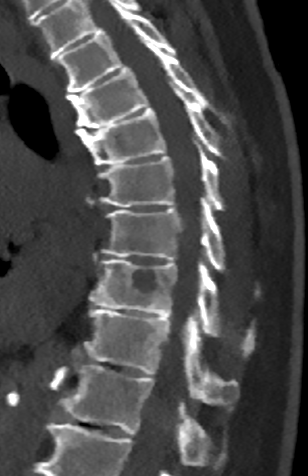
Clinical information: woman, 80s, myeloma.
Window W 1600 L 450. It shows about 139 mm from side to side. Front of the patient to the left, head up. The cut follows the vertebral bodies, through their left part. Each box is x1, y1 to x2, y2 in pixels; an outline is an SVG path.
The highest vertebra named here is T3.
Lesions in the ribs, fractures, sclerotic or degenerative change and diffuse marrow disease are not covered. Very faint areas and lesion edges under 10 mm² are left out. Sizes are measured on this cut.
Sagittal CT reformat of the spine, virtual monoenergetic reconstruction at 40 keV; low-dose, no contrast.
The image shows T3 to L1.
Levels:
T3: x1=22 y1=0 x2=58 y2=19; T4: x1=35 y1=0 x2=139 y2=56; T5: x1=57 y1=5 x2=172 y2=91; T6: x1=68 y1=48 x2=229 y2=127; T7: x1=76 y1=92 x2=221 y2=164; T8: x1=99 y1=153 x2=222 y2=209; T9: x1=103 y1=199 x2=224 y2=268; T10: x1=90 y1=260 x2=254 y2=352; T11: x1=84 y1=310 x2=239 y2=405; T12: x1=61 y1=365 x2=222 y2=465; L1: x1=35 y1=424 x2=169 y2=475
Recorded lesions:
Focal osteolytic lesion, 12 x 10 mm, at x1=132 y1=270 x2=156 y2=292.
Total: one focal osteolytic lesion.